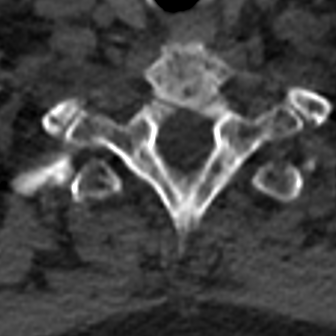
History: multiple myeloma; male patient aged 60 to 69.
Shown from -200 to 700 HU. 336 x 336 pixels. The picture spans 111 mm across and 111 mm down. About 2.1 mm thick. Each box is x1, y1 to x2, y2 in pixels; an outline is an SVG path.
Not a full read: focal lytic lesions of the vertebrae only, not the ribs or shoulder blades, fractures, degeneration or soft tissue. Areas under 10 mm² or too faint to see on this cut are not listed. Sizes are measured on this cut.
Transverse CT image centered on the spine, conventional reconstruction; low-dose, no contrast.
Region: cervical and thoracic spine.
Levels in the slice: C7, T1 and T2.
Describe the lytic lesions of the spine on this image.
No focal lytic lesion is marked on this image.